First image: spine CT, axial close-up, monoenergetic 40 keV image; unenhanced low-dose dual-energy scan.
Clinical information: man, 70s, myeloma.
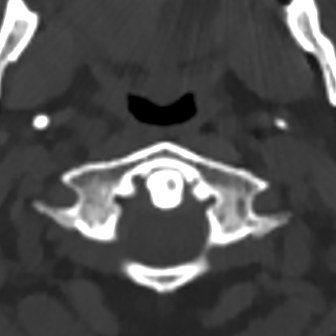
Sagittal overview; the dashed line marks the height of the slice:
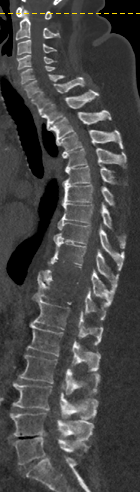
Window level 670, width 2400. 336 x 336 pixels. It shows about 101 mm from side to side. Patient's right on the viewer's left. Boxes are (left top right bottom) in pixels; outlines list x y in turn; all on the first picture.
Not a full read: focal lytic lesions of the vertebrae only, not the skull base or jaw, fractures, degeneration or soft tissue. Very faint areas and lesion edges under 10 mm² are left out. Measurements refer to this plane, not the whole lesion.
The slice cuts parts of C1 and C2.
Vertebra: (53 142 279 291).
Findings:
No lytic lesion was outlined on this cut.